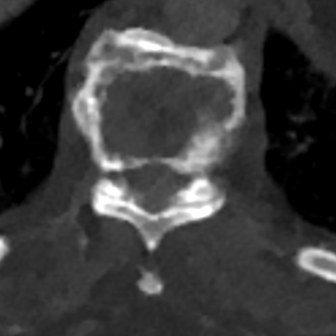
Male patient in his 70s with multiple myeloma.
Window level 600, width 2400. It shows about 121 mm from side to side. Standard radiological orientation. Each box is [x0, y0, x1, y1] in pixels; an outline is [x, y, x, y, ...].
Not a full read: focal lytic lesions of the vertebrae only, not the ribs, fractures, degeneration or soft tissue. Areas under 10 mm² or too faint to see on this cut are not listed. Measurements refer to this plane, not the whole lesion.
Axial CT slice, enlarged on the vertebra, virtual monoenergetic reconstruction at 40 keV; non-contrast, dual-layer spectral CT.
Region: thoracic spine.
The slice cuts parts of T9, T10 and T11.
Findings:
| Finding | Size | Location |
|---|---|---|
| osteolytic lesion | 50 mm | outline [163, 67, 205, 77, 208, 84, 218, 79, 233, 94, 230, 115, 215, 122, 197, 108, 203, 126, 169, 157, 122, 157, 110, 151, 101, 134, 107, 88, 124, 71, 150, 74] |